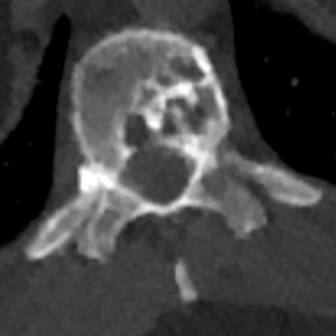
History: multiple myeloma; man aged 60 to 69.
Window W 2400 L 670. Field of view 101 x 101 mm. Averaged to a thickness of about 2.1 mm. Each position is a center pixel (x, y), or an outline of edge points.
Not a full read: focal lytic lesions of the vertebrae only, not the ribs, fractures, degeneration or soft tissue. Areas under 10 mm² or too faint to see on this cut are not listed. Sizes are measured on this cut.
Axial CT slice, enlarged on the vertebra, 40 keV virtual monoenergetic image; unenhanced low-dose dual-energy scan.
Region: thoracic spine.
Levels in the slice: T10 and T11.
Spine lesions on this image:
- Focal osteolytic lesion, 1.0 x 0.6 cm, at center (137, 131).
- Focal osteolytic lesion, 0.5 x 0.4 cm, at center (168, 127).
- Focal osteolytic lesion, 0.7 x 0.4 cm, at center (189, 69).
- Focal osteolytic lesion, 0.9 x 0.5 cm, outline (202, 97) (207, 100) (210, 110) (206, 117) (199, 118) (197, 123) (193, 124) (189, 120) (189, 113) (201, 103).